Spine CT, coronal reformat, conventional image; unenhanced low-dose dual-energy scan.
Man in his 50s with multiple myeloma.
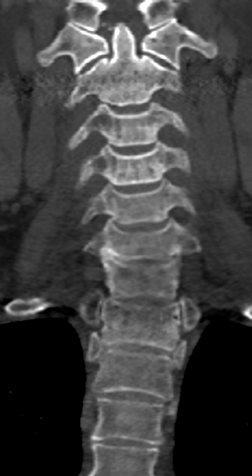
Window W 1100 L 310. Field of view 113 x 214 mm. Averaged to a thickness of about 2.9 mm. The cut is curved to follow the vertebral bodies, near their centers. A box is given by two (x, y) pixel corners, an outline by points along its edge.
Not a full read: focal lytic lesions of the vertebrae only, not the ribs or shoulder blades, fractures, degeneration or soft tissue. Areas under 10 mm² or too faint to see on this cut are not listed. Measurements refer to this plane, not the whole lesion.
Vertebrae in view: C1 to T4.
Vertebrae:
C1: (37, 18)-(216, 72)
C2: (68, 23)-(181, 106)
C3: (69, 103)-(185, 148)
C4: (79, 142)-(190, 184)
C5: (82, 180)-(194, 224)
C6: (84, 219)-(201, 260)
C7: (102, 253)-(179, 298)
T1: (102, 298)-(179, 351)
T2: (93, 349)-(172, 399)
T3: (91, 398)-(163, 443)
T4: (89, 444)-(157, 475)
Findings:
8 mm lytic lesion, at (95, 114)-(112, 125).
Summary: one lytic lesion.